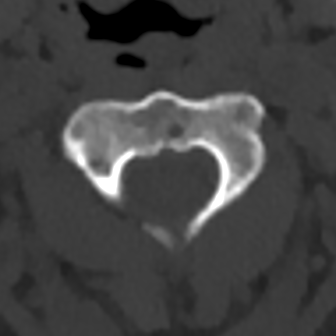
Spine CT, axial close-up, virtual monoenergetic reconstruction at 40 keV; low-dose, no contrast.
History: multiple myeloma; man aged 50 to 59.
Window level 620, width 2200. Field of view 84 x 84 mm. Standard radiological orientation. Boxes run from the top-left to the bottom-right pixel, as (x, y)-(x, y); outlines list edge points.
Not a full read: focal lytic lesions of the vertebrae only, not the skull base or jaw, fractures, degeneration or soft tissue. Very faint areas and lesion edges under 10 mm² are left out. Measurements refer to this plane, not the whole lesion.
This is C2.
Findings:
No lytic lesion was outlined on this cut.